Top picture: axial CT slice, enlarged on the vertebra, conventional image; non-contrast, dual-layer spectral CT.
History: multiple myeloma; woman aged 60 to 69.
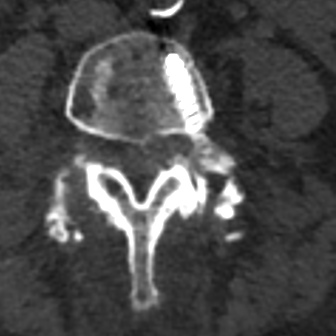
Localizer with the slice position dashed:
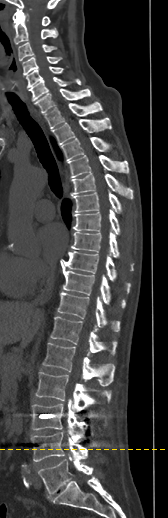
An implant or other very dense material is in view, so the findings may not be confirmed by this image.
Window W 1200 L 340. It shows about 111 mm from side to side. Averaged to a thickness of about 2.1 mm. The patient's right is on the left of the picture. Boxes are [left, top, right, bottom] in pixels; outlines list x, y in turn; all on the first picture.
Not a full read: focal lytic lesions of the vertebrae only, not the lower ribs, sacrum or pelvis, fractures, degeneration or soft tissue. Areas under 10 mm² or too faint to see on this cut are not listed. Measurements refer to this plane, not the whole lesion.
This is L4.
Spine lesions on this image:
| Label | Size on this cut | Position |
|---|---|---|
| focal lytic lesion | 7 x 6 mm | [73, 95, 93, 113] |
| focal lytic lesion | 5 x 3 mm | [132, 46, 142, 59] |